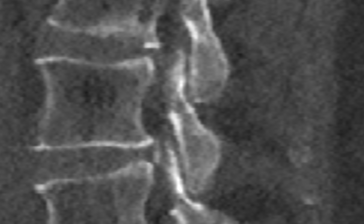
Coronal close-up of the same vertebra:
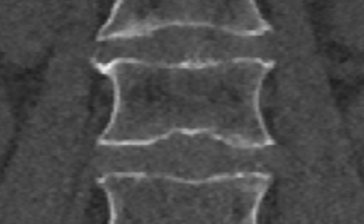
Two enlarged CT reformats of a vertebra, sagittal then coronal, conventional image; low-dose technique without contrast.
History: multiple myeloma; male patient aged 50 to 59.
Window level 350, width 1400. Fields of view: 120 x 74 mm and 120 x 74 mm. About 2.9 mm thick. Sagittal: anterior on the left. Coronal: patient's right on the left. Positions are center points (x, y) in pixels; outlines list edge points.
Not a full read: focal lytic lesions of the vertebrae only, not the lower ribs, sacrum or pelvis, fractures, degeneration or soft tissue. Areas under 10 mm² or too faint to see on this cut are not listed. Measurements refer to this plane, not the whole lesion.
Region: lumbar spine.
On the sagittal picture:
Partly shown focal osteolytic lesion, at center (145, 10).
15 x 11 mm focal osteolytic lesion, outline (89, 70) (93, 70) (102, 81) (107, 81) (114, 88) (116, 96) (112, 101) (107, 99) (100, 107) (95, 104) (92, 107) (85, 105) (82, 82) (77, 76) (86, 75).
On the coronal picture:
- 12 x 9 mm focal osteolytic lesion, outline (151, 74) (160, 81) (160, 88) (154, 92) (160, 99) (150, 106) (146, 105) (143, 99) (130, 99) (129, 93) (132, 87) (143, 86).
- 8 x 4 mm focal osteolytic lesion, at center (237, 209).
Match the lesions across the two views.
Sagittal center (96, 88) matches coronal center (144, 90); AP 13 mm, transverse 10 mm, craniocaudal 12 mm.